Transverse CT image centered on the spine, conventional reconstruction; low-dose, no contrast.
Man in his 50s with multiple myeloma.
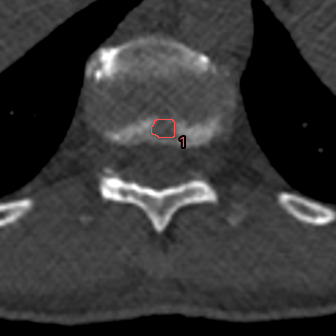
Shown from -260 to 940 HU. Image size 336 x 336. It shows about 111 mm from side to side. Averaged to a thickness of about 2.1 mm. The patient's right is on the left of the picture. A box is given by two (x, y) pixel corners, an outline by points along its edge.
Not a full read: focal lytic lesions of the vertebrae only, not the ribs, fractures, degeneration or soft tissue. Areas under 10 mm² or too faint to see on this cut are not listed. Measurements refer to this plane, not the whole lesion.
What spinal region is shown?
Region: thoracic spine.
The slice cuts parts of T11 and T12.
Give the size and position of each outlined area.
1. Focal lytic lesion, 8 x 5 mm, outline (157, 120) (171, 120) (173, 135) (159, 136) (153, 133) (152, 127).